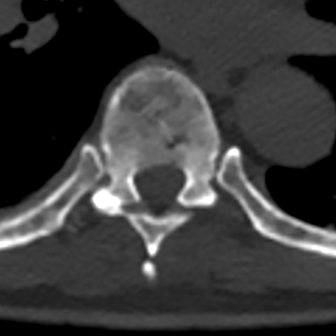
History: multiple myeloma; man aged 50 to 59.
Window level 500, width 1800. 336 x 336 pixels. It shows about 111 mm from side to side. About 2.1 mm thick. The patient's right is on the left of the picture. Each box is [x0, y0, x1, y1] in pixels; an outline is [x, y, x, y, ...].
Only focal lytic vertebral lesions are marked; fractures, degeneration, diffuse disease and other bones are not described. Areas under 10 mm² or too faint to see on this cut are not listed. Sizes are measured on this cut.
Axial CT of the spine, zoomed in, virtual monoenergetic reconstruction at 40 keV; low-dose technique without contrast.
Thoracic spine.
Vertebra: [91, 65, 219, 207].
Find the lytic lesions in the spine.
[{"label": "focal lytic lesion", "size": "8 x 7 mm", "location": "[122, 91, 146, 112]"},
{"label": "focal lytic lesion", "size": "8 x 4 mm", "location": "[167, 134, 188, 148]"}]